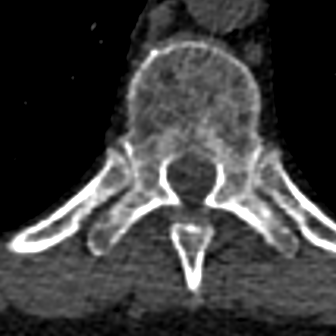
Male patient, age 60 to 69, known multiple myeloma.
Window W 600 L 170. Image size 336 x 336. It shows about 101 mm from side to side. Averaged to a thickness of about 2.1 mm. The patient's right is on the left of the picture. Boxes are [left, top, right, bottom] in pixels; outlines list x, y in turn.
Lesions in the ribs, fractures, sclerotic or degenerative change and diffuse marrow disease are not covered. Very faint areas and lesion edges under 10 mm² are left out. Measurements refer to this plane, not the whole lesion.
Spine CT, axial close-up, standard (polyenergetic) image; low-dose technique without contrast.
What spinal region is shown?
Region: thoracic spine.
The slice cuts parts of T9 and T10.
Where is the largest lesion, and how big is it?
15 mm focal osteolytic lesion, outline [142, 92, 153, 94, 153, 101, 143, 111, 149, 115, 150, 121, 156, 124, 159, 130, 151, 132, 140, 141, 136, 120, 141, 111, 138, 96]; mean about 20 HU.
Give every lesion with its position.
15 mm focal osteolytic lesion, outline [142, 92, 153, 94, 153, 101, 143, 111, 149, 115, 150, 121, 156, 124, 159, 130, 151, 132, 140, 141, 136, 120, 141, 111, 138, 96]; mean about 20 HU.
6 mm focal osteolytic lesion, at [160, 70, 178, 84].